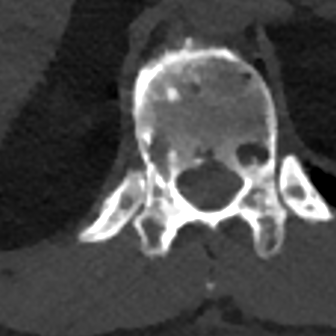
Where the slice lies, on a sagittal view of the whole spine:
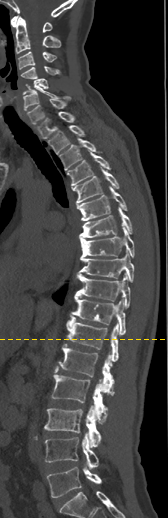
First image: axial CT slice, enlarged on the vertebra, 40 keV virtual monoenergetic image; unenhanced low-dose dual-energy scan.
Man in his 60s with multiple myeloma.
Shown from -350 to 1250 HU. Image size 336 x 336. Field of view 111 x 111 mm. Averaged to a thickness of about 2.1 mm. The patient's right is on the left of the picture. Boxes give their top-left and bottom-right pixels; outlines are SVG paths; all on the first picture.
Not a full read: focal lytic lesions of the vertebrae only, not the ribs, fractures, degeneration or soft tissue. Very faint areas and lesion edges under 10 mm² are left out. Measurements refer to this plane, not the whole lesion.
This is T12.
The vertebra's cross-section is at x1=132 y1=41 x2=285 y2=256.
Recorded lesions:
- Osteolytic lesion, 10 mm, at x1=147 y1=136 x2=167 y2=167.
- Osteolytic lesion, 11 mm, at x1=236 y1=142 x2=268 y2=164.